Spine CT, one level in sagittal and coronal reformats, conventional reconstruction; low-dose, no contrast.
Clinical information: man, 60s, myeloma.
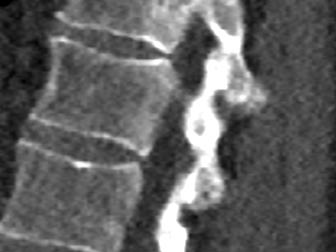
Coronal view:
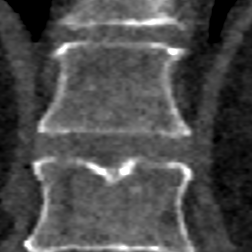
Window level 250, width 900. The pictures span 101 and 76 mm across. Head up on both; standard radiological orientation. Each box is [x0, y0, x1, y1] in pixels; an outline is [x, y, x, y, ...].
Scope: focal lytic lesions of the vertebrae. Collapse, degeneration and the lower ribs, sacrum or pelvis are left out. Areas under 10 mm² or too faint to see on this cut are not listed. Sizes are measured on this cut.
Thoracic and lumbar spine.
Centered on T12. Also in view: T11 and L1.
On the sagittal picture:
11 x 7 mm focal lytic lesion, at [58, 54, 83, 86].
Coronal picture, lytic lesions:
- 12 x 8 mm focal lytic lesion, outline [83, 57, 91, 57, 95, 64, 101, 67, 105, 76, 87, 78, 84, 85, 78, 89, 68, 89, 69, 83, 79, 71, 77, 66].
- 7 x 5 mm focal lytic lesion, at [160, 204, 177, 227].
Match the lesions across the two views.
The lesion at [58, 54, 83, 86] (sagittal) is the one at [68, 57, 105, 89] (coronal): 8 mm front to back, 11 mm side to side, 10 mm tall.